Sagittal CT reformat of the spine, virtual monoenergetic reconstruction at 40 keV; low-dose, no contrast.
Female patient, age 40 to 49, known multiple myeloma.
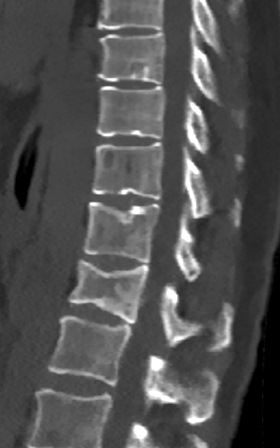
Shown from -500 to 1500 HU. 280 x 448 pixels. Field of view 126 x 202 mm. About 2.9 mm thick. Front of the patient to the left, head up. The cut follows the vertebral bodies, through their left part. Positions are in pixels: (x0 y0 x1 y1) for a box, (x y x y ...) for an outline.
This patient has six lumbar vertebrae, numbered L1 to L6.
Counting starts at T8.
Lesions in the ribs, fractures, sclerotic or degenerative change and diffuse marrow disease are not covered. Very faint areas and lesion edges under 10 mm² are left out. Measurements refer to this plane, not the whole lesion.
The image shows T8 to L3.
Findings:
| Finding | Size | Location |
|---|---|---|
| osteolytic lesion | 7 x 3 mm | (105 152 112 166) |